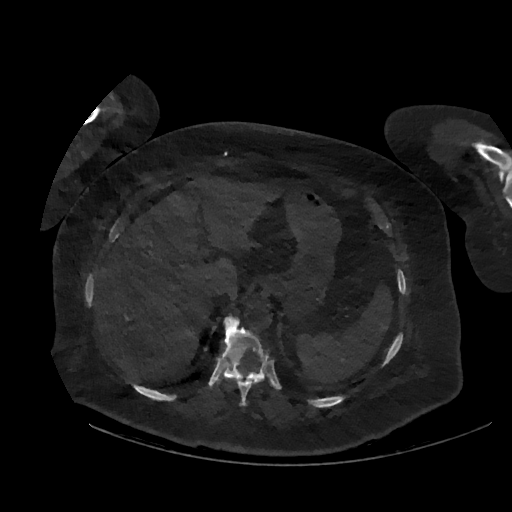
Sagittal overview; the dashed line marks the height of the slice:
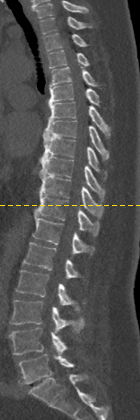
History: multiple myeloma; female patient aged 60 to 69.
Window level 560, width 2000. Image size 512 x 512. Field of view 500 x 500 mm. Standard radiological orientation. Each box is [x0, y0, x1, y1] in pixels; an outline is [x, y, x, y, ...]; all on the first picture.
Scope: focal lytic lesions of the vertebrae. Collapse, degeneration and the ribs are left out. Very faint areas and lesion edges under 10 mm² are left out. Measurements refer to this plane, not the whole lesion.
First image: axial CT slice of the trunk, monoenergetic 40 keV image; low-dose technique without contrast.
The slice cuts parts of T10 and T11.
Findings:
8 mm lytic lesion, in 2 parts (size of the first), [226, 357, 230, 363] and [229, 367, 232, 370].
27 mm lytic lesion, at [240, 348, 261, 373].